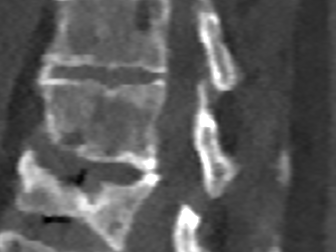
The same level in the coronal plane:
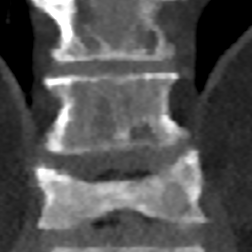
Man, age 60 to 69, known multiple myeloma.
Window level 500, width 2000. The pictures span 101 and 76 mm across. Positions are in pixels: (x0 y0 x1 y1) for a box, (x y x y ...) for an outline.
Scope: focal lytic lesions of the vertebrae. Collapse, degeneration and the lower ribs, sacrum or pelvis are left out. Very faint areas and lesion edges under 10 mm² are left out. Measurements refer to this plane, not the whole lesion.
Spine CT, one level in sagittal and coronal reformats, monoenergetic 40 keV image; unenhanced low-dose dual-energy scan.
Region: thoracic and lumbar spine.
Centered on T12. Also in view: T11, L1 and L2.
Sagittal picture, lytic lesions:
Focal lytic lesion, 0.5 x 0.4 cm, at (136 13 148 30). 0.7 x 0.3 cm focal lytic lesion, at (61 133 83 144).
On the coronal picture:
Partly shown focal lytic lesion, at (74 0 93 40). Focal lytic lesion, 0.8 x 0.5 cm, at (133 124 154 144).
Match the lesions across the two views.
The lesion at (61 133 83 144) (sagittal) is the one at (133 124 154 144) (coronal): 7 mm front to back, 6 mm side to side, 6 mm tall.